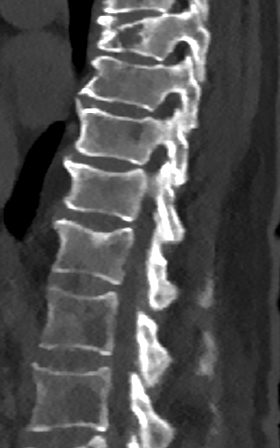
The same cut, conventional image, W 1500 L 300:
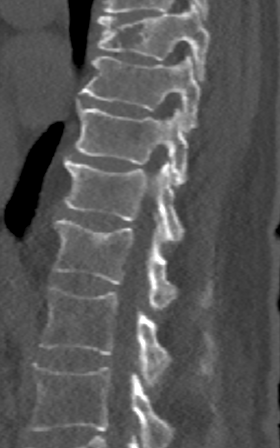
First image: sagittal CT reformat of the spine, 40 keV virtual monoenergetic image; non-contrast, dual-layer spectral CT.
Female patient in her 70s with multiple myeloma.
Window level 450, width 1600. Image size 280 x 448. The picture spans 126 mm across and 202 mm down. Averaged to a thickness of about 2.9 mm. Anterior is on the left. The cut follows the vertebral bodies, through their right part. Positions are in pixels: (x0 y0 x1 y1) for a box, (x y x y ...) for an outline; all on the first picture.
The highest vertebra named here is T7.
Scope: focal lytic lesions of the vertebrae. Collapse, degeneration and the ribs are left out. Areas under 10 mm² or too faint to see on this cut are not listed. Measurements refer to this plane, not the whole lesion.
Levels shown: T7 to L3.
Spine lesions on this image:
[{"label": "focal lytic lesion", "size": "1.7 x 0.9 cm", "location": "outline (135 25 142 25 136 33 136 35 140 37 140 43 132 42 126 47 120 42 117 42 115 45 109 42 117 35 116 30 124 32 126 29 132 28)"},
{"label": "focal lytic lesion", "size": "0.8 x 0.5 cm", "location": "(130 123 142 139)"},
{"label": "focal lytic lesion", "size": "1.4 x 0.9 cm", "location": "(85 318 105 346)"},
{"label": "focal lytic lesion", "size": "2.0 x 1.5 cm", "location": "(67 384 99 422)"},
{"label": "focal lytic lesion", "size": "0.5 x 0.3 cm", "location": "(152 433 160 442)"}]